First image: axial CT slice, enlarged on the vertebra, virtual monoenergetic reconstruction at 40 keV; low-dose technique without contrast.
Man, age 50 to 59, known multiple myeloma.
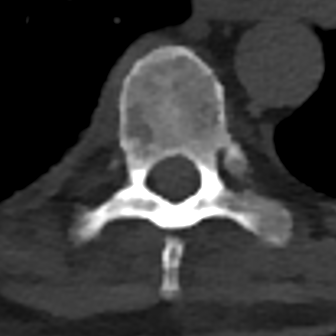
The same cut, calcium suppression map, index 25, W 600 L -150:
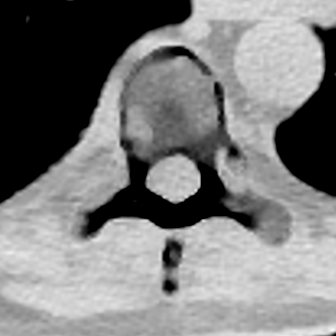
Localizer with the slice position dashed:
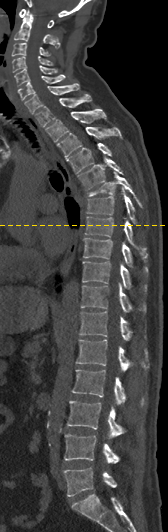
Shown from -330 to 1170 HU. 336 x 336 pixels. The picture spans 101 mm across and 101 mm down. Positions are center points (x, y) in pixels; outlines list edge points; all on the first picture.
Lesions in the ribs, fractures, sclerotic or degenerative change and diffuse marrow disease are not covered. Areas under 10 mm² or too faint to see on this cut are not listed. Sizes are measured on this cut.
Levels in the slice: T7 and T8.
Lesions:
[{"label": "osteolytic lesion", "size": "12 mm", "location": "center (141, 124)"}]